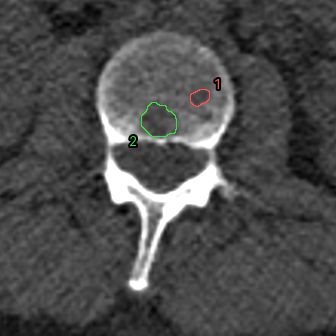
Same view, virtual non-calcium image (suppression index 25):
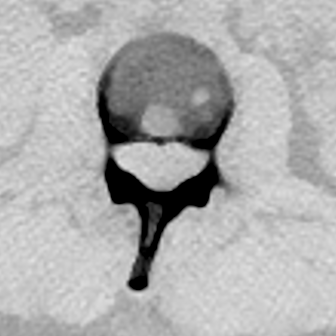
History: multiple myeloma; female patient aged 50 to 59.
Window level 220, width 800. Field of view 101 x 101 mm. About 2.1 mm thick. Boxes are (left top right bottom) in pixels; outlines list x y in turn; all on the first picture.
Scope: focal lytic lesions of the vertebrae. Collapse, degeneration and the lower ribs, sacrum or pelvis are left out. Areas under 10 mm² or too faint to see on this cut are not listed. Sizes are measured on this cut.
First image: transverse CT image centered on the spine, standard (polyenergetic) image; low-dose, no contrast.
Region: lumbar spine.
The vertebra's cross-section is at (96 32 236 291).
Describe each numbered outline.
1. 6 x 4 mm focal osteolytic lesion, at (191 90 208 105).
2. Focal osteolytic lesion, 11 x 9 mm, at (142 103 175 135).